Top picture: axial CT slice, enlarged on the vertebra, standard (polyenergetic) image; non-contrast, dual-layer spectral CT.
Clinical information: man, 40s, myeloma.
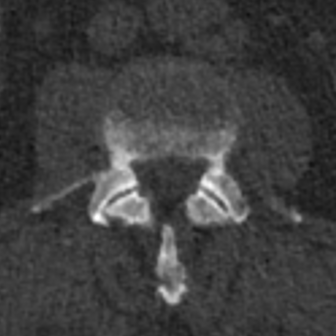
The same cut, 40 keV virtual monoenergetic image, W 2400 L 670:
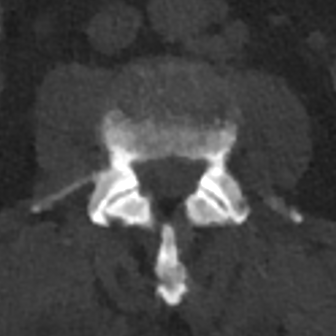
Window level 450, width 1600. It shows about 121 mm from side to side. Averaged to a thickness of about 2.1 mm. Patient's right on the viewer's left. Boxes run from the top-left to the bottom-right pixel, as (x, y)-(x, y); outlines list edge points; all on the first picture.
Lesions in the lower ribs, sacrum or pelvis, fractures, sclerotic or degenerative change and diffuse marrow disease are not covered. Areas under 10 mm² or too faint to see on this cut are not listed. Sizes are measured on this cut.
Region: lumbar spine.
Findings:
No lytic lesion was outlined on this cut.